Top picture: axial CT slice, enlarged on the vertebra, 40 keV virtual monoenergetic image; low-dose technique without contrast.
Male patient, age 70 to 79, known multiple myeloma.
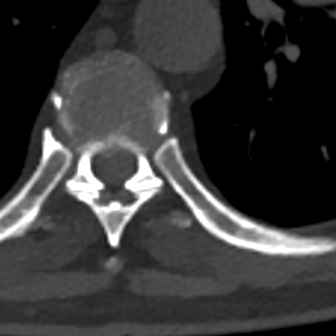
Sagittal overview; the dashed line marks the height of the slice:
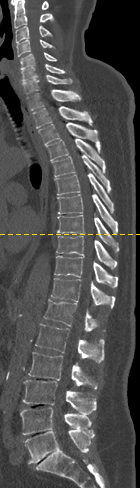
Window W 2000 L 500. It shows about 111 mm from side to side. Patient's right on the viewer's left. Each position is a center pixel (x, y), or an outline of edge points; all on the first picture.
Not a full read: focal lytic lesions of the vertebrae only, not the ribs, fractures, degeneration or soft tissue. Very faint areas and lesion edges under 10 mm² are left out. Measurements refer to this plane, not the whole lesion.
Levels in the slice: T8 and T9.
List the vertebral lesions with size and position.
No lytic lesion was outlined on this cut.